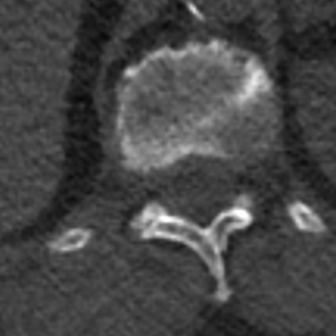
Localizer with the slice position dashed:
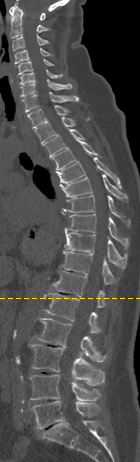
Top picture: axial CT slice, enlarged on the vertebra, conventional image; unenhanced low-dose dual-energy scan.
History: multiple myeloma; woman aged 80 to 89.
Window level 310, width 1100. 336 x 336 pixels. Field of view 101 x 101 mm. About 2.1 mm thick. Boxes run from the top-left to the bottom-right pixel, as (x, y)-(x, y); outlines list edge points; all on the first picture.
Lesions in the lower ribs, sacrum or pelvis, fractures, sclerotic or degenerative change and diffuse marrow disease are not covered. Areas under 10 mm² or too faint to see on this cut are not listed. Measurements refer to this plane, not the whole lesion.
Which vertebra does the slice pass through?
The slice cuts parts of T12 and L1.
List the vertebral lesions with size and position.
No lytic lesion was outlined on this cut.